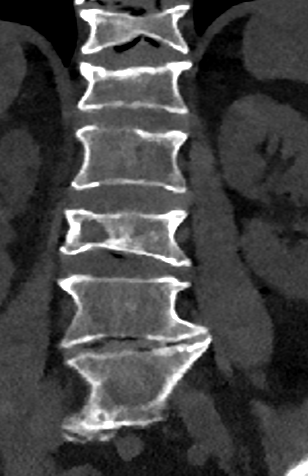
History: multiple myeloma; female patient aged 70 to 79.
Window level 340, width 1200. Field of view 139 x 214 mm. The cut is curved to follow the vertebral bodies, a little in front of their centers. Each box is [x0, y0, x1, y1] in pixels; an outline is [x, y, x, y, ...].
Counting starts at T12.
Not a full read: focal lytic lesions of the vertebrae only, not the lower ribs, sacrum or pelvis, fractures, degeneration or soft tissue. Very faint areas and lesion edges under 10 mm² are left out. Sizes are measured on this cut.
Coronal reconstruction of a spine CT, monoenergetic 40 keV image; non-contrast, dual-layer spectral CT.
The image shows T12 to L5.
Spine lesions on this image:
- 14 by 8 mm lytic lesion, at [146, 81, 171, 103].
- 15 by 11 mm lytic lesion, at [76, 219, 108, 242].